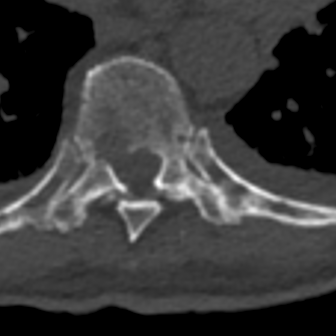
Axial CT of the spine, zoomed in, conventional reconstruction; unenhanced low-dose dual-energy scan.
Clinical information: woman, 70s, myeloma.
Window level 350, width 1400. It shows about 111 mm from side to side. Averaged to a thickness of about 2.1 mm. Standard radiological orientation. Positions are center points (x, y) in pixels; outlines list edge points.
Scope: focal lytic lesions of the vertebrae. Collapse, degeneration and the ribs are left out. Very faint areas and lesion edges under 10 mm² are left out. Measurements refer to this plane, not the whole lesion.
The slice lies in the thoracic spine.
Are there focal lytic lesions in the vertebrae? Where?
18 by 11 mm focal osteolytic lesion, outline (107, 106) (117, 108) (118, 123) (128, 130) (126, 136) (129, 143) (119, 150) (114, 150) (108, 158) (100, 159) (95, 149) (95, 140) (104, 130) (104, 108). Focal osteolytic lesion, 5 by 3 mm, at center (167, 127).
In all, two focal osteolytic lesions on this image. The largest measures 18 by 11 mm.